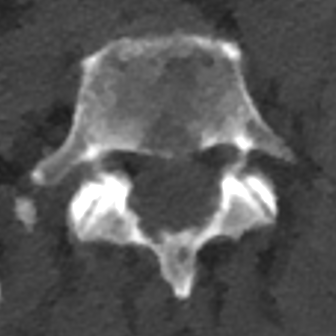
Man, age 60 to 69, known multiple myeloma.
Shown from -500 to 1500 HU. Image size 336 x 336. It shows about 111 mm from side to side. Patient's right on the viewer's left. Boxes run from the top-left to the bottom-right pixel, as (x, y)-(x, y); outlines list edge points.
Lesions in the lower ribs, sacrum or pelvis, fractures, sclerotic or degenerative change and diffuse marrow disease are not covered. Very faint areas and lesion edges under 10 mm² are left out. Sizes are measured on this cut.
Transverse CT image centered on the spine, monoenergetic 40 keV image; non-contrast, dual-layer spectral CT.
The slice lies in the lumbar spine.
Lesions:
17 x 13 mm osteolytic lesion, in 2 parts (size of the first), outline (168, 108) (174, 114) (180, 115) (180, 118) (172, 121) (172, 124) (185, 131) (186, 135) (192, 139) (193, 148) (188, 146) (186, 148) (148, 147) (146, 130) (160, 118) (161, 112) and outline (194, 49) (209, 52) (213, 59) (212, 65) (206, 65) (200, 60) (195, 62) (192, 71) (195, 77) (194, 86) (188, 88) (184, 83) (158, 82) (166, 71) (170, 58) (186, 58).